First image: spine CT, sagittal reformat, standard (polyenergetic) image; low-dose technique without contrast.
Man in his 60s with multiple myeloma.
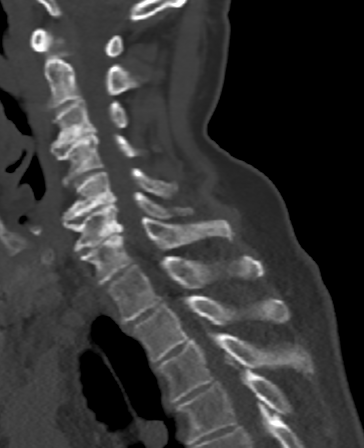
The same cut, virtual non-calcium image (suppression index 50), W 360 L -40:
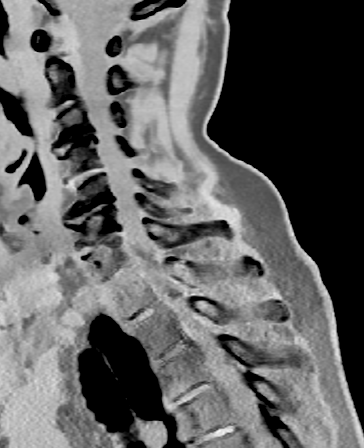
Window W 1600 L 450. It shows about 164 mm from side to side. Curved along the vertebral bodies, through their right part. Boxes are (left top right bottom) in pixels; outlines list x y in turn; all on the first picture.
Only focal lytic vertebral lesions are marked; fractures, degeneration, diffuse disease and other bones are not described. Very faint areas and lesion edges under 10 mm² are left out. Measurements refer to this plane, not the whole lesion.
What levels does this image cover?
The image shows C1 to T5.
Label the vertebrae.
C1: (30 28 122 56)
C2: (45 58 138 106)
C3: (51 98 126 152)
C4: (58 135 135 175)
C5: (64 168 177 220)
C6: (65 193 192 250)
C7: (81 218 232 283)
T1: (108 255 263 322)
T2: (132 295 289 361)
T3: (159 334 310 401)
T4: (178 372 289 442)
T5: (195 404 302 447)
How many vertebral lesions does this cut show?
Two osteolytic lesions.
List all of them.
- 7 x 4 mm osteolytic lesion, at (98 246 107 261).
- 9 x 5 mm osteolytic lesion, at (169 366 183 383).